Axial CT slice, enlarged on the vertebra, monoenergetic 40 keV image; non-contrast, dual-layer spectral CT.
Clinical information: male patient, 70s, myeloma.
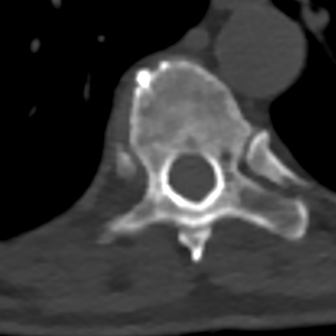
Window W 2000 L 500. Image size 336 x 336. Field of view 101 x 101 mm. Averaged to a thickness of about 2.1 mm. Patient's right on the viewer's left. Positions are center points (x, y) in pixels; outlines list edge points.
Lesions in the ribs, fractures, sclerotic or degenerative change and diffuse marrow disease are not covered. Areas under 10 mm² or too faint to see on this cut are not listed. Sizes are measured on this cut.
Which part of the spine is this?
Region: thoracic spine.
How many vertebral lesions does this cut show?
No lytic lesion is recorded on this cut.